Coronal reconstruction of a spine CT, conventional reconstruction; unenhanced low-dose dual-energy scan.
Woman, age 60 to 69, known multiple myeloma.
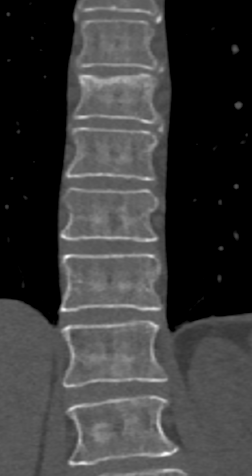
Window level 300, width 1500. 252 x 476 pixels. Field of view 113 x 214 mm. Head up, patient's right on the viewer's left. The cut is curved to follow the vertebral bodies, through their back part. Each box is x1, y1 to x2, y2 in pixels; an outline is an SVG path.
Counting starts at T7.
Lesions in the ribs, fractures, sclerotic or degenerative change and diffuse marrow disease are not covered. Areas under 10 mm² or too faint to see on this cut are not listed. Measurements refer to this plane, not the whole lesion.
The image shows T7 to L3.
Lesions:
| Label | Size on this cut | Position |
|---|---|---|
| lytic lesion | 8 x 5 mm | x1=109 y1=213 x2=121 y2=228 |
| lytic lesion | 5 x 3 mm | x1=83 y1=416 x2=90 y2=424 |